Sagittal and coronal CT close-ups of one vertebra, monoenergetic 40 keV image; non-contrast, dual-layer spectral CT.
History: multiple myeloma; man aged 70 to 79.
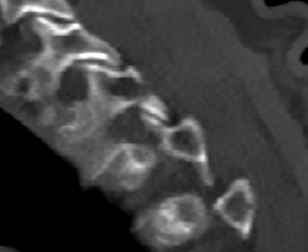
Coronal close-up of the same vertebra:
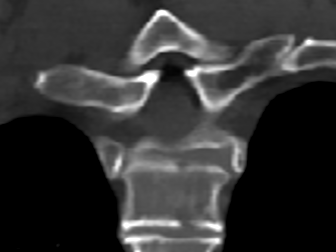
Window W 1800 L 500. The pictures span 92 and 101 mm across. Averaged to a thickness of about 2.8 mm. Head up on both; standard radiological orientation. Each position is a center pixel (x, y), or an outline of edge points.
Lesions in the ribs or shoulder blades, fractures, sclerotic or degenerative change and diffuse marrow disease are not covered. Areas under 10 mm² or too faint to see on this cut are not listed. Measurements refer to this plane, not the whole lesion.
The pictures show the cervical and thoracic spine.
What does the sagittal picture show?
| Finding | Size | Location |
|---|---|---|
| osteolytic lesion | 0.7 x 0.4 cm | center (121, 85) |
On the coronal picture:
| Finding | Size | Location |
|---|---|---|
| osteolytic lesion | 0.9 x 0.4 cm | center (233, 77) |
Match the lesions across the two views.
The lesion at center (121, 85) (sagittal) is the one at center (233, 77) (coronal).